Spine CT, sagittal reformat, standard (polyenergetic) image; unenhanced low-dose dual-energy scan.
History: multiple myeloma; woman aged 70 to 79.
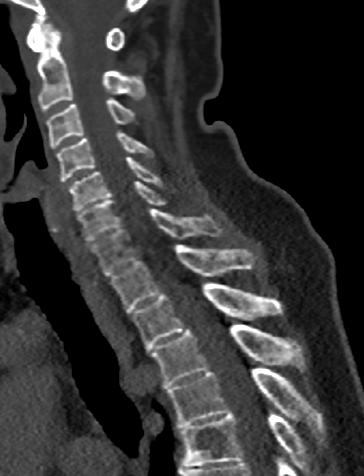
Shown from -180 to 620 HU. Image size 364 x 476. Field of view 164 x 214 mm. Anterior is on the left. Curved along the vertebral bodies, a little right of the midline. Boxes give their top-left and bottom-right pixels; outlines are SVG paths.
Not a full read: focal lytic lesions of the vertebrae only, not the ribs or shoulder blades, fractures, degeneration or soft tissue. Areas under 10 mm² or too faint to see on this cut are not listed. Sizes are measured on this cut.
The image shows C1 to T6.
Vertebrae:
C1: x1=28 y1=18 x2=123 y2=51; C2: x1=36 y1=26 x2=145 y2=109; C3: x1=47 y1=99 x2=134 y2=147; C4: x1=58 y1=132 x2=151 y2=180; C5: x1=70 y1=158 x2=160 y2=210; C6: x1=77 y1=182 x2=164 y2=240; C7: x1=92 y1=209 x2=220 y2=274; T1: x1=111 y1=245 x2=252 y2=312; T2: x1=133 y1=282 x2=282 y2=349; T3: x1=152 y1=325 x2=304 y2=387; T4: x1=167 y1=368 x2=321 y2=441; T5: x1=182 y1=414 x2=307 y2=470; T6: x1=182 y1=461 x2=295 y2=475
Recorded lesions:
7 mm lytic lesion, at x1=45 y1=70 x2=55 y2=83. 4 mm lytic lesion, at x1=84 y1=213 x2=93 y2=219. Lytic lesion, 16 mm, at x1=195 y1=427 x2=226 y2=458.
Total: three lytic lesions. The largest measures 16 mm.